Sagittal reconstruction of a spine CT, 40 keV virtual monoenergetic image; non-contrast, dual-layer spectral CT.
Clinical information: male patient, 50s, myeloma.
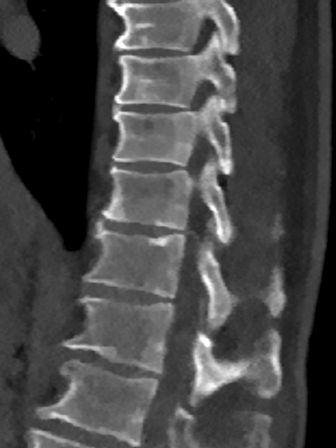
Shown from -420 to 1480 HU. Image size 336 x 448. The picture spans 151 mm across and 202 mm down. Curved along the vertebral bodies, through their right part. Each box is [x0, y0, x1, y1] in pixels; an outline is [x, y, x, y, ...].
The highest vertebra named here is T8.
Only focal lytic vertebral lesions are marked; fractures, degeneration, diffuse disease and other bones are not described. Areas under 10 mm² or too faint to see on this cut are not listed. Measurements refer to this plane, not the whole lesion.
Vertebrae in view: T8 to L3.
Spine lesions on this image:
| Finding | Size | Location |
|---|---|---|
| focal lytic lesion | 0.5 x 0.3 cm | [154, 64, 163, 70] |
| focal lytic lesion | 0.4 x 0.4 cm | [145, 121, 153, 129] |